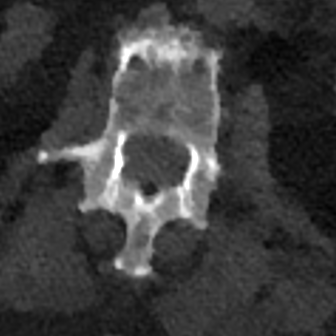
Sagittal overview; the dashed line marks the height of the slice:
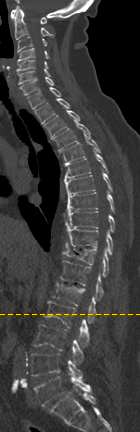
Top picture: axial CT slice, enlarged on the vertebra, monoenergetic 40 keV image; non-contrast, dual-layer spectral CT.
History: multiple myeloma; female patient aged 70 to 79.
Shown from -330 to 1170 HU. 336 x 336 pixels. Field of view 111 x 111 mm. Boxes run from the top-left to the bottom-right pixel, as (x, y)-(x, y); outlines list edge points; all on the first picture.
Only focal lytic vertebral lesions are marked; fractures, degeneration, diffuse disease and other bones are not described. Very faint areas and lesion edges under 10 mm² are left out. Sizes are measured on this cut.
The slice cuts parts of L1 and L2.
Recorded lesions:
Lytic lesion, 5 x 4 mm, at (192, 59)-(205, 72).
Summary: one lytic lesion.